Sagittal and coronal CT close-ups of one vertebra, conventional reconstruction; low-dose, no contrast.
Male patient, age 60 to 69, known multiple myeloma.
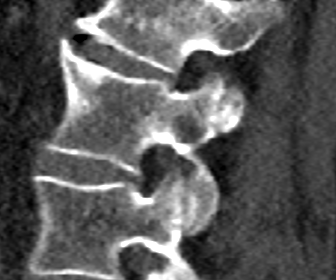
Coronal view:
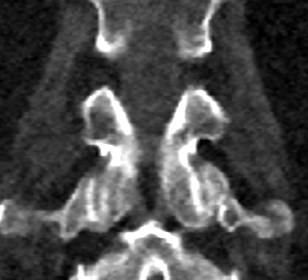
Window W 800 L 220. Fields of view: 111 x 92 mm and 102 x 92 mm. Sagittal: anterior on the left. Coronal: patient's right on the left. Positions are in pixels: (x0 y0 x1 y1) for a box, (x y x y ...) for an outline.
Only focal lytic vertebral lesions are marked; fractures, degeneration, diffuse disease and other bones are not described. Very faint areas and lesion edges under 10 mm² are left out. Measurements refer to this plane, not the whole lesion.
Region: lumbar spine.
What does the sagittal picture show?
| Label | Size on this cut | Position |
|---|---|---|
| lytic lesion | 10 x 6 mm | seen as 2 separate areas, of which the first was measured, outline (131 25 138 31 136 43 145 46 146 50 144 51 141 47 133 49 125 43 125 30) and (125 0 145 14) |
| lytic lesion | 8 x 6 mm | (177 120 199 140) |
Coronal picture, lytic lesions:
| Label | Size on this cut | Position |
|---|---|---|
| lytic lesion | partly visible, mean about 30 HU | outline (105 0 207 0 207 7 199 23 189 24 185 28 184 20 174 13 171 28 168 21 163 24 159 18 153 29 147 19 140 22 140 11 132 8 136 22 126 19 120 28 111 30 105 19) |
| lytic lesion | 8 x 6 mm | (92 116 112 134) |
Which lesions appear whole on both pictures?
Sagittal (177 120 199 140) matches coronal (92 116 112 134); AP 7 mm, transverse 7 mm, craniocaudal 7 mm.